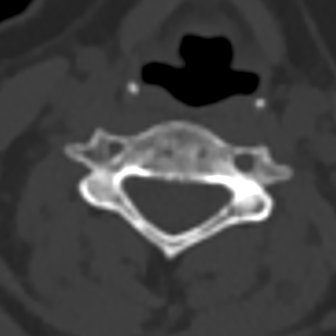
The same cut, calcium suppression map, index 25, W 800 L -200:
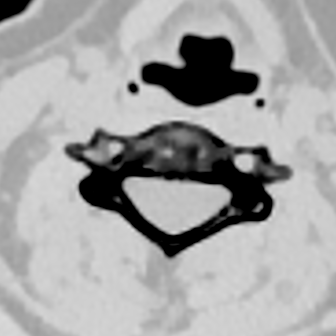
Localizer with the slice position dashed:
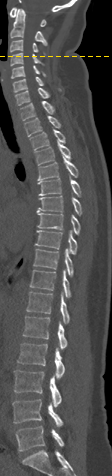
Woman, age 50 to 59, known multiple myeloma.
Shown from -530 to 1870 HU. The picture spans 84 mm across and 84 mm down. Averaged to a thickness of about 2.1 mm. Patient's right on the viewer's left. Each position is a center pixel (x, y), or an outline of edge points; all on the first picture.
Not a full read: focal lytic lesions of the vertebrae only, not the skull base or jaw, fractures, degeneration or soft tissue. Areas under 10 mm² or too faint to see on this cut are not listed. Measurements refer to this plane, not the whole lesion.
First image: axial CT slice, enlarged on the vertebra, monoenergetic 40 keV image; non-contrast, dual-layer spectral CT.
Level: C4.
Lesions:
No lytic lesion was outlined on this cut.